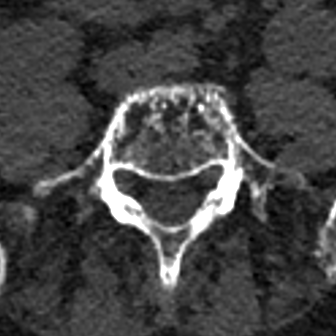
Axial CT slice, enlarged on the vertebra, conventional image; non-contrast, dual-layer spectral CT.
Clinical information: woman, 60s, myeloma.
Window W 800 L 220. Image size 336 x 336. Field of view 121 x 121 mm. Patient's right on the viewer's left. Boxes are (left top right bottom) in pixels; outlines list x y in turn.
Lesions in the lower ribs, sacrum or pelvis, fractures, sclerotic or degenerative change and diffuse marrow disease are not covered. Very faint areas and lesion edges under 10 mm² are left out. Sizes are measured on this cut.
Lumbar spine.
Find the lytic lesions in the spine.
- 18 mm osteolytic lesion, in 3 parts (size of the first), outline (182 98 197 111 206 123 207 128 189 131 190 114 186 110 177 118 176 124 171 127 171 131 175 135 171 137 166 133 163 124 163 112 168 106 167 101 177 105), outline (135 105 147 105 149 113 141 119 142 126 134 140 124 147 118 147 117 142 131 129 125 121 125 115) and (147 128 160 142).
- 15 mm osteolytic lesion, at (147 150 187 172).
- 6 mm osteolytic lesion, at (212 132 224 147).